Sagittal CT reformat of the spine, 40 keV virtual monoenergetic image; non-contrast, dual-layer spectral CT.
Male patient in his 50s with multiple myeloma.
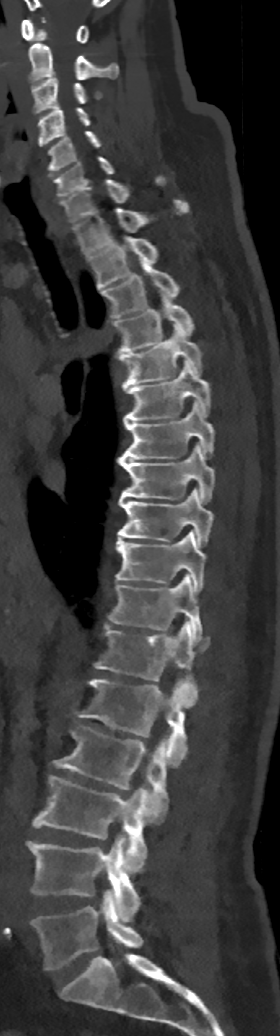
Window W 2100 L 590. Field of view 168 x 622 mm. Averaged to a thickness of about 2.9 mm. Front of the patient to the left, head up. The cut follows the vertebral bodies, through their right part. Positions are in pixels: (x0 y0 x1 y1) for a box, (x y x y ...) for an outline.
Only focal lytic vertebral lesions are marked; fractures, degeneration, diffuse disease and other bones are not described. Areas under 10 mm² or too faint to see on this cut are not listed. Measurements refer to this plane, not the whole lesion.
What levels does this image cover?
Vertebrae in view: C1 to L5.
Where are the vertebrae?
C1: (22 20 87 42); C2: (28 43 118 79); C3: (31 77 100 112); C4: (38 108 89 145); C5: (48 131 99 170); C6: (53 157 113 196); C7: (60 177 165 222); T1: (73 199 188 254); T2: (88 237 157 288); T3: (102 263 177 318); T4: (115 294 193 351); T5: (120 325 201 388); T6: (124 361 210 420); T7: (119 402 213 460); T8: (118 444 214 502); T9: (118 488 213 545); T10: (116 531 206 590); T11: (108 575 201 641); T12: (95 622 208 707); L1: (77 680 187 766); L2: (53 727 167 823); L3: (33 776 148 871); L4: (27 836 140 921); L5: (30 891 143 970)
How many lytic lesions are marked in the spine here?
Seven focal lytic lesions.
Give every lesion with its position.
- Focal lytic lesion, 8 mm, at (45 119 52 132).
- Focal lytic lesion, 7 mm, at (90 216 97 227).
- Focal lytic lesion, 9 mm, at (123 290 131 301).
- Focal lytic lesion, 15 mm, at (139 356 150 379).
- Focal lytic lesion, 7 mm, at (162 489 172 495).
- Focal lytic lesion, 13 mm, at (146 505 167 516).
- Focal lytic lesion, 6 mm, at (160 528 167 535).